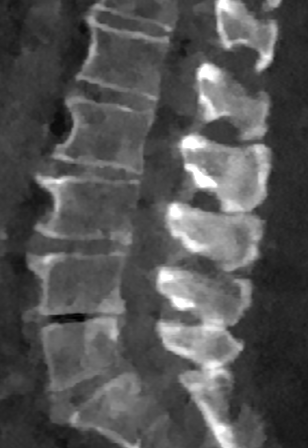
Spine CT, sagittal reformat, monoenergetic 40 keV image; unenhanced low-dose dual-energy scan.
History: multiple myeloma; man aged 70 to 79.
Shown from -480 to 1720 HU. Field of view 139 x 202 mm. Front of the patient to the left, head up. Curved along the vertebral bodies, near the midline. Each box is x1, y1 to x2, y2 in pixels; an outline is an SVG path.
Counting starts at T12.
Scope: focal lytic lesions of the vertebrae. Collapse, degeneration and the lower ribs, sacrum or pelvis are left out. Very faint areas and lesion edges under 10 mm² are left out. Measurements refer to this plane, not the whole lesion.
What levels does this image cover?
The image shows T12 to L5.
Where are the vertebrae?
T12: x1=93 y1=0 x2=277 y2=71; L1: x1=76 y1=16 x2=268 y2=139; L2: x1=54 y1=96 x2=270 y2=211; L3: x1=35 y1=173 x2=261 y2=268; L4: x1=28 y1=252 x2=251 y2=324; L5: x1=41 y1=318 x2=242 y2=390
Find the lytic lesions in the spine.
Osteolytic lesion, 5 x 2 mm, at x1=105 y1=1 x2=114 y2=6.
Osteolytic lesion, partly visible, at x1=135 y1=0 x2=159 y2=17.